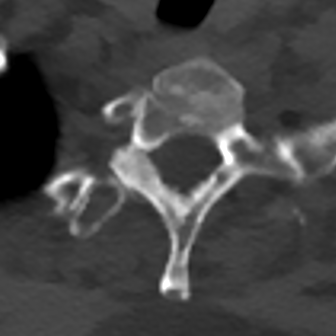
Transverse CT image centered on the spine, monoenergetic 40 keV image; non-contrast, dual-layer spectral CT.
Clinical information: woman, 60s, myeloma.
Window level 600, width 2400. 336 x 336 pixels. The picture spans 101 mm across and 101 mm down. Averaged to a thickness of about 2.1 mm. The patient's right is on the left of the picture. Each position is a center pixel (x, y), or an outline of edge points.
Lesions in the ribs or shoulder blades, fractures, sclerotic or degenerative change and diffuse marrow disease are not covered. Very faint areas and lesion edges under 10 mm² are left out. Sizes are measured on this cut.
Cervical and thoracic spine.
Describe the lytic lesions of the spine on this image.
No focal lytic lesion is marked on this image.